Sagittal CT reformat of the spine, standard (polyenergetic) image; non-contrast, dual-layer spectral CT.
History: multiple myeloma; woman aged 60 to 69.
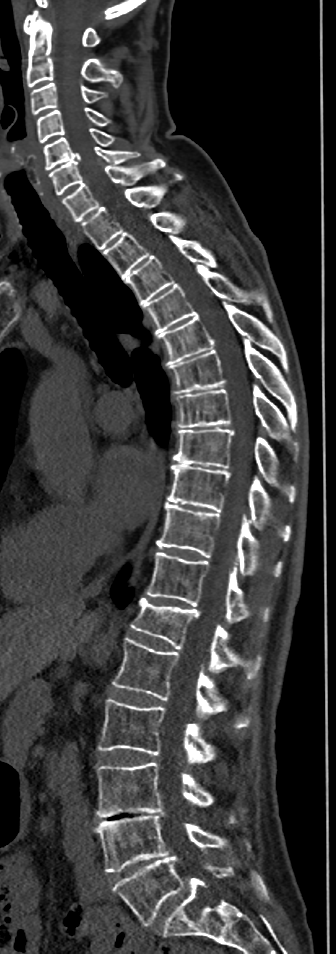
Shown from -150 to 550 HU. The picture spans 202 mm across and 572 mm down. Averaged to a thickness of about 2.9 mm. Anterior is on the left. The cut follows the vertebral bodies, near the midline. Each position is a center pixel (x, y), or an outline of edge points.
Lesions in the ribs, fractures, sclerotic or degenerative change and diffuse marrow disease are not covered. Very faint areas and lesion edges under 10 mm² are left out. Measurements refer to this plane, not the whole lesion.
Vertebrae in view: C1 to L5.
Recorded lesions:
- Focal lytic lesion, 9 by 6 mm, at center (38, 60).
- Focal lytic lesion, 5 by 5 mm, at center (54, 157).
- Focal lytic lesion, 14 by 6 mm, seen as 2 separate areas, of which the first was measured, center (119, 260) and center (132, 245).
- Focal lytic lesion, 15 by 5 mm, at center (140, 286).
- Focal lytic lesion, 12 by 4 mm, at center (196, 254).
- Focal lytic lesion, 14 by 4 mm, at center (160, 315).
- Focal lytic lesion, 10 by 4 mm, at center (195, 373).
- Focal lytic lesion, 16 by 8 mm, at center (212, 370).
- Focal lytic lesion, 14 by 8 mm, at center (189, 412).
- Focal lytic lesion, 12 by 8 mm, at center (196, 446).
- Focal lytic lesion, 5 by 4 mm, at center (188, 490).
- Focal lytic lesion, 11 by 7 mm, at center (162, 583).
- Focal lytic lesion, 5 by 3 mm, at center (114, 741).
- Focal lytic lesion, 8 by 3 mm, at center (141, 743).
- Focal lytic lesion, 5 by 4 mm, at center (107, 777).
- Focal lytic lesion, 25 by 12 mm, at center (145, 786).
- Focal lytic lesion, 17 by 10 mm, at center (144, 835).
- Focal lytic lesion, 5 by 4 mm, at center (141, 909).
- Focal lytic lesion, 5 by 3 mm, at center (157, 892).